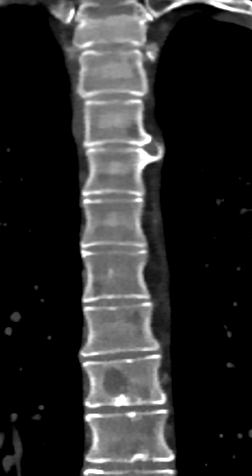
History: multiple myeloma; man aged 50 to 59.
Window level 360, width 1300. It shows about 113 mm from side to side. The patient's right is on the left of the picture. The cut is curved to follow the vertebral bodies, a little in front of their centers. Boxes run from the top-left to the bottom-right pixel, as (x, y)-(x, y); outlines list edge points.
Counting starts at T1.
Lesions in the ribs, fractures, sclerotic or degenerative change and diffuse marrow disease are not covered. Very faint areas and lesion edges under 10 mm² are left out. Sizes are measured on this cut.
Spine CT, coronal reformat, monoenergetic 40 keV image; unenhanced low-dose dual-energy scan.
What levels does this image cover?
Levels shown: T1 to T10.
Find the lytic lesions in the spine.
Partly shown lytic lesion, at (86, 0)-(132, 15).
6 x 5 mm lytic lesion, at (127, 123)-(137, 135).
6 x 3 mm lytic lesion, at (94, 282)-(101, 294).
13 x 11 mm lytic lesion, at (103, 368)-(126, 394).
4 x 3 mm lytic lesion, at (142, 389)-(148, 398).